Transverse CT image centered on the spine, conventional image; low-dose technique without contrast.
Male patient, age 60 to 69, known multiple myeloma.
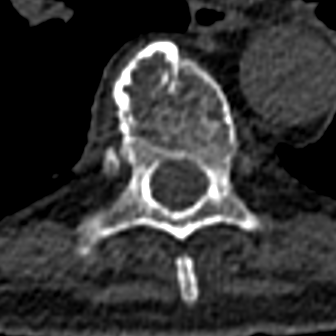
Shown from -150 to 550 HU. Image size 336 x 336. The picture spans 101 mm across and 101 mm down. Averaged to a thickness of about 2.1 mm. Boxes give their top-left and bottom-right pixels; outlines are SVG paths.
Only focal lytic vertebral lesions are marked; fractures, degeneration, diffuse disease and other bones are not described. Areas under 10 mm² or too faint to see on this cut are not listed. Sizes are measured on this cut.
Thoracic spine.
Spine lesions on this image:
3.5 x 2.5 cm focal lytic lesion, outline M156 53L163 56L167 66L161 70L148 96L152 98L163 89L173 97L181 86L178 79L181 70L196 76L219 99L226 126L225 142L220 140V122L208 116L205 110L207 96L198 87L190 93L196 99L192 112L183 104L160 100L151 109V125L157 131V138L143 139L136 135L139 123L132 114V99L126 87L132 85V74L142 61Z.
In all, one focal lytic lesion on this image.